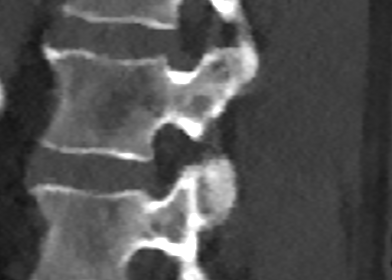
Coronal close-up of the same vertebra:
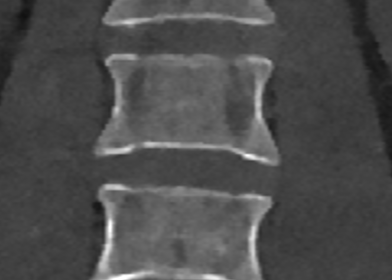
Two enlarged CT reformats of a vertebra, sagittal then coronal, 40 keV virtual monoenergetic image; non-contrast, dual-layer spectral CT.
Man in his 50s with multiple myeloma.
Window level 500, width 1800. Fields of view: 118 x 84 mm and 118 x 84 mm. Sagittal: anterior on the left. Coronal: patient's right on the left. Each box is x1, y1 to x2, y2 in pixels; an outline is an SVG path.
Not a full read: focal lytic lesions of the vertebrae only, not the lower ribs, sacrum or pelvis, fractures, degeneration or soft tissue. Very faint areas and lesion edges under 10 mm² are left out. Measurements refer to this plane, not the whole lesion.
Lumbar spine.
The pictures are centered on L3. Neighbors in view: L2 and L4.
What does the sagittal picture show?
- Focal osteolytic lesion, 22 mm, outline M138 70H142L147 79L139 87L140 92L153 95L151 109L132 103L129 107L130 113L121 120L122 124L110 134H104L96 122L93 106L100 105L113 88L126 89L128 81Z.
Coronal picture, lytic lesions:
Focal osteolytic lesion, 13 mm, outline M136 68H142L146 74L143 79L140 108L132 110L128 103L126 82Z.
Focal osteolytic lesion, 12 mm, outline M227 99L246 100L251 106L247 128L241 135L229 133L223 110Z.
Focal osteolytic lesion, 7 mm, at x1=122 y1=194 x2=143 y2=212.
Focal osteolytic lesion, 8 mm, at x1=172 y1=240 x2=186 y2=266.
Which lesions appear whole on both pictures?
The lesion at x1=92 y1=70 x2=153 y2=134 (sagittal) is the one at x1=223 y1=99 x2=251 y2=135 (coronal): 18 mm front to back, 8 mm side to side, 19 mm tall.